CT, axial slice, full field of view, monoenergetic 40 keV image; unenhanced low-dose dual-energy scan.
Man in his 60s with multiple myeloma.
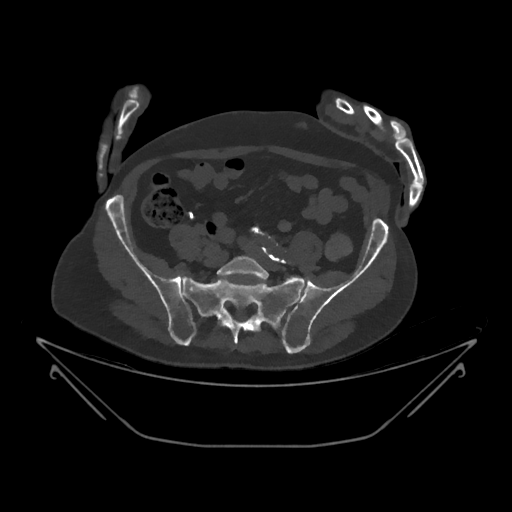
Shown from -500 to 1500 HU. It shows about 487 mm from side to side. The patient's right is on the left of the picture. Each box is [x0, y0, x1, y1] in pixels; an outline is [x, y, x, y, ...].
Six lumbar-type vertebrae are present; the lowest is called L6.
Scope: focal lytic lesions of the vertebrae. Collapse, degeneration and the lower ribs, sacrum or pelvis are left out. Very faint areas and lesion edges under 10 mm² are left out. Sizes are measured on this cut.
The slice lies in the lumbar spine.
The vertebra's cross-section is at [217, 257, 268, 278].
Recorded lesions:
No lytic lesion is recorded on this cut.